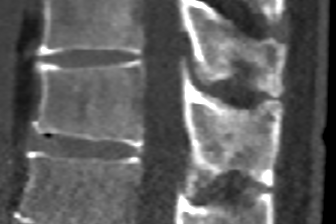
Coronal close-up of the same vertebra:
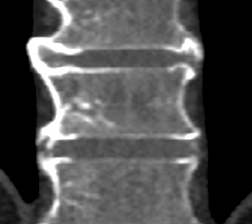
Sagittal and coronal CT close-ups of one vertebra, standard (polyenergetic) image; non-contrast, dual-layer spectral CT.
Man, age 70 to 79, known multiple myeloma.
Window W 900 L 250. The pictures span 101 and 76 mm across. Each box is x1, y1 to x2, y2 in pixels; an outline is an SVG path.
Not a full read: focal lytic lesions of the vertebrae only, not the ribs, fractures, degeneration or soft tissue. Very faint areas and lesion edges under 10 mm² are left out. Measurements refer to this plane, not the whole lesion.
Thoracic spine.
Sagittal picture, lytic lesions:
Focal lytic lesion, 7 x 4 mm, at x1=75 y1=92 x2=88 y2=113.
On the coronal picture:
5 x 4 mm focal lytic lesion, at x1=111 y1=88 x2=127 y2=100. Focal lytic lesion, 8 x 7 mm, at x1=132 y1=90 x2=154 y2=112.
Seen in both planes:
Sagittal x1=75 y1=92 x2=88 y2=113 matches coronal x1=132 y1=90 x2=154 y2=112; AP 4 mm, transverse 7 mm, craniocaudal 7 mm.